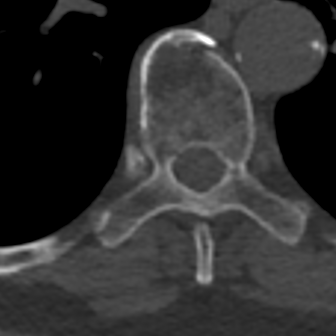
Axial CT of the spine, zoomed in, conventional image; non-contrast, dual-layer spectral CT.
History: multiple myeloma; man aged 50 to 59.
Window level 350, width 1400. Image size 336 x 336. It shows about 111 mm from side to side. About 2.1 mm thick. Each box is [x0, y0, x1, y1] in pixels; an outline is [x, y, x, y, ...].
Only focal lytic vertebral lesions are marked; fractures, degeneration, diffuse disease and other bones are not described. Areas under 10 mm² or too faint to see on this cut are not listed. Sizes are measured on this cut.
The slice lies in the thoracic spine.
The vertebra's cross-section is at [96, 32, 305, 247].
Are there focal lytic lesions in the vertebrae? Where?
Focal osteolytic lesion, 2.3 x 1.7 cm, outline [184, 44, 202, 46, 202, 57, 214, 70, 214, 79, 208, 92, 204, 96, 195, 96, 194, 87, 186, 85, 165, 91, 162, 96, 153, 96, 148, 88, 150, 69, 159, 51, 163, 47, 180, 47]. 0.6 x 0.2 cm focal osteolytic lesion, at [156, 142, 163, 161]. 0.8 x 0.4 cm focal osteolytic lesion, at [182, 130, 205, 141]. Focal osteolytic lesion, 1.4 x 0.6 cm, at [222, 83, 243, 123].
Summary: four focal osteolytic lesions. Largest: 2.3 x 1.7 cm.